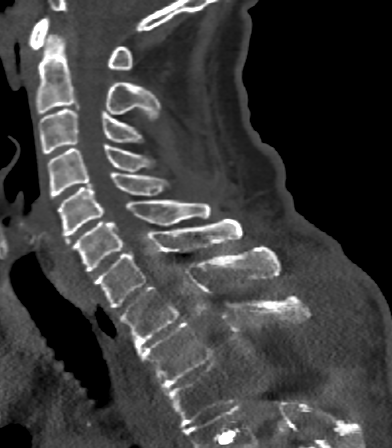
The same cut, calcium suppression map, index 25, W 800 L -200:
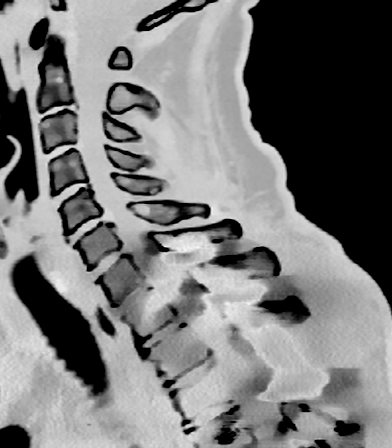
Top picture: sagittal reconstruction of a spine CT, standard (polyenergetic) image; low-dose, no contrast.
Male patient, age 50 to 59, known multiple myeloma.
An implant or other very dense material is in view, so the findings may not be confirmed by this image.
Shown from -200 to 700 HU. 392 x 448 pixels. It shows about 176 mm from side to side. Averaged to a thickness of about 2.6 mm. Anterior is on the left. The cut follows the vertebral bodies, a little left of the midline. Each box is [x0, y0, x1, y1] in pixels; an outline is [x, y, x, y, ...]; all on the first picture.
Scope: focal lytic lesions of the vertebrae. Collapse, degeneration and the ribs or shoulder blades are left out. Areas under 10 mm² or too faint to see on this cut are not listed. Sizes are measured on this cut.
Levels shown: C1 to T4.
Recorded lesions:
Osteolytic lesion, 8 x 5 mm, at [162, 364, 176, 377].
Summary: one osteolytic lesion.